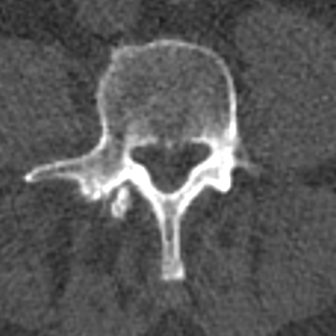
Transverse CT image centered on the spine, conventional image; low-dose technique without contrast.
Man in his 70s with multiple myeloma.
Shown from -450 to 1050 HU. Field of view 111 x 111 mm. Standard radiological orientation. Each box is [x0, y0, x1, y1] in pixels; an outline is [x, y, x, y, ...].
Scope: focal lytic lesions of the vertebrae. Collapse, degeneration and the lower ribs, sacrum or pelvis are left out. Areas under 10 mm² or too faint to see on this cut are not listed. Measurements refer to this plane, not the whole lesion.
The slice lies in the lumbar spine.
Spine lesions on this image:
No focal lytic lesion is marked on this image.